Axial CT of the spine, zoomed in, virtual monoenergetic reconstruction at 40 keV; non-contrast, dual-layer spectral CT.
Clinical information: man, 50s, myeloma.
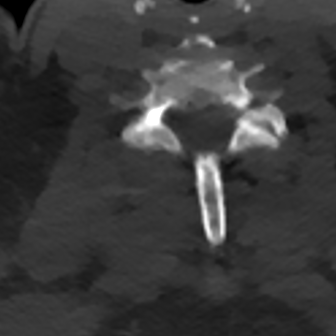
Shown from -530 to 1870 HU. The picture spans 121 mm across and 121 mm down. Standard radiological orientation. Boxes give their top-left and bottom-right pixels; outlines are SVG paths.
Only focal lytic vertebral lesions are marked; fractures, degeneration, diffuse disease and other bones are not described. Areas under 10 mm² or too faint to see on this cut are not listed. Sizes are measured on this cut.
Cervical spine.
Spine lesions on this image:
No lytic lesion was outlined on this cut.